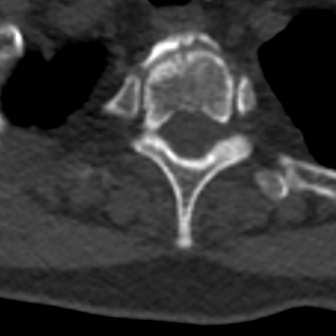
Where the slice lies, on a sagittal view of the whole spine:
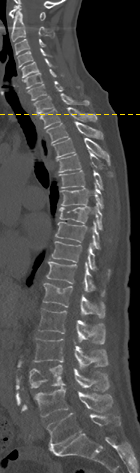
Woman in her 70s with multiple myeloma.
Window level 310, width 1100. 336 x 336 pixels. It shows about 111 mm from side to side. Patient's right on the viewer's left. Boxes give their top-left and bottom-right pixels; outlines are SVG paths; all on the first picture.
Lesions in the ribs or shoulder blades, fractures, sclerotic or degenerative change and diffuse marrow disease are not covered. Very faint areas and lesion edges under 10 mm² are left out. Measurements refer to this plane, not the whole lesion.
First image: spine CT, axial close-up, conventional image; non-contrast, dual-layer spectral CT.
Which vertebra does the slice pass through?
Levels in the slice: T1, T2 and T3.
Vertebra: x1=133 y1=51 x2=249 y2=246.
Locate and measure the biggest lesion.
No lytic lesion was outlined on this cut.